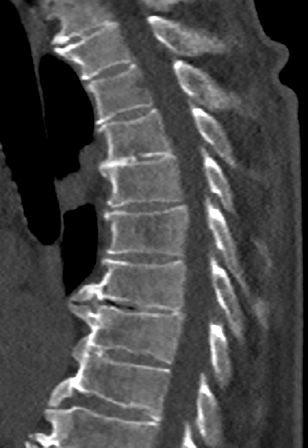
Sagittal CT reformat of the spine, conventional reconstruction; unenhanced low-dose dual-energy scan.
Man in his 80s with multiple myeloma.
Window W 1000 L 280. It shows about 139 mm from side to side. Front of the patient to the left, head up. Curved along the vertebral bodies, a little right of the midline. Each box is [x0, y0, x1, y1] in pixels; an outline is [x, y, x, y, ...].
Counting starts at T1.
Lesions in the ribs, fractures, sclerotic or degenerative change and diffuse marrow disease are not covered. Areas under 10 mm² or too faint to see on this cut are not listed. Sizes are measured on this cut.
The image shows T1 to T10.
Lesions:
| Finding | Size | Location |
|---|---|---|
| focal osteolytic lesion | 7 x 4 mm | [130, 141, 144, 152] |
| focal osteolytic lesion | 7 x 4 mm | [143, 227, 153, 241] |